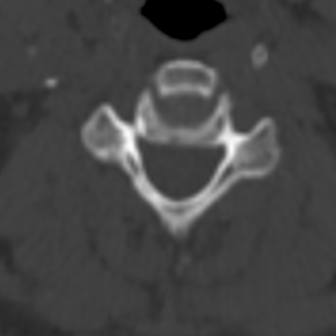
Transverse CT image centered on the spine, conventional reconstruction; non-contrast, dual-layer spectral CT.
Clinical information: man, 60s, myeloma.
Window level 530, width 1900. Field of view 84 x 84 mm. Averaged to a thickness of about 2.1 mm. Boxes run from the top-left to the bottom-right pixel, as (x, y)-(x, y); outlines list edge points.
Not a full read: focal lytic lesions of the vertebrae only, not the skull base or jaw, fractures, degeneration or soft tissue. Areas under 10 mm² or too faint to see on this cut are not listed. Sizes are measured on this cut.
Region: cervical spine.
The vertebra's cross-section is at (81, 91)-(278, 235).
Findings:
No focal lytic lesion is marked on this image.